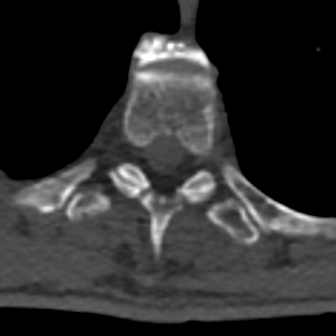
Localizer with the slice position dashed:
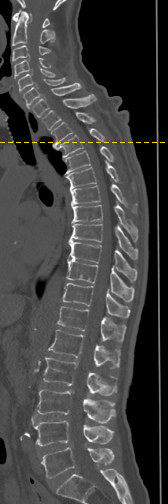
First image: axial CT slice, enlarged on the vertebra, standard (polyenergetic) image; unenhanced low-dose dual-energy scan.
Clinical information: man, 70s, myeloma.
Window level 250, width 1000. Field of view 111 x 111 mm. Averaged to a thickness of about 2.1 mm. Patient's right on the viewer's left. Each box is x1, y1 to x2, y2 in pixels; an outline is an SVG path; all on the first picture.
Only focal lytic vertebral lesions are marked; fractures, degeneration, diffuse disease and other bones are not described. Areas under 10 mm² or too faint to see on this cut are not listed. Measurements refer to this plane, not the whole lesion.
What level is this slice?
Levels in the slice: T2, T3 and T4.
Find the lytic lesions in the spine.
No focal lytic lesion is marked on this image.